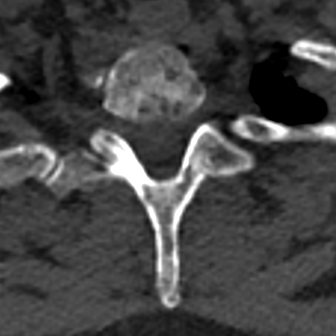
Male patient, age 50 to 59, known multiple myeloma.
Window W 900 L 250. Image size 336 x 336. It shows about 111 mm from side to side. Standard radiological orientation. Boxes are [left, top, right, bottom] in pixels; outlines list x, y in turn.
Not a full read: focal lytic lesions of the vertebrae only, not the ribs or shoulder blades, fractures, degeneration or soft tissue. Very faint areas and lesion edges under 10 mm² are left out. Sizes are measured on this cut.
Spine CT, axial close-up, standard (polyenergetic) image; non-contrast, dual-layer spectral CT.
Region: thoracic spine.
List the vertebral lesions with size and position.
[{"label": "lytic lesion", "size": "5 x 3 mm", "location": "[164, 68, 178, 78]"}]